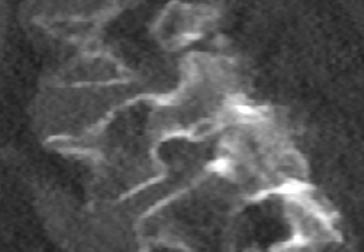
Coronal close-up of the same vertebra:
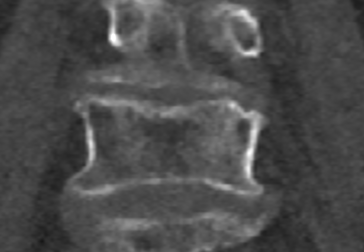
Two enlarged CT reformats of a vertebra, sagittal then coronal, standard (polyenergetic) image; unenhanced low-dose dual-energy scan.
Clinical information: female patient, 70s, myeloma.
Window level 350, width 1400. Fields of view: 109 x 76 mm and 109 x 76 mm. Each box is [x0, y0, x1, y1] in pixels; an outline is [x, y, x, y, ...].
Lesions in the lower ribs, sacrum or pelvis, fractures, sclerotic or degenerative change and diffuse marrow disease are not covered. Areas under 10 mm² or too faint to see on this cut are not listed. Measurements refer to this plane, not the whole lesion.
Region: lumbar spine.
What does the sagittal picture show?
Osteolytic lesion, 17 mm, at [107, 106, 148, 154]. Partly shown osteolytic lesion, outline [176, 206, 185, 208, 194, 217, 208, 214, 220, 231, 219, 251, 197, 251, 200, 243, 190, 230, 175, 218].
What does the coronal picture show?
16 mm osteolytic lesion, at [89, 106, 119, 158]. Osteolytic lesion, 14 mm, at [144, 118, 188, 157].
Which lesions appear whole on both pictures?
Sagittal [107, 106, 148, 154] matches coronal [89, 106, 119, 158]; AP 12 mm, transverse 9 mm, craniocaudal 16 mm.